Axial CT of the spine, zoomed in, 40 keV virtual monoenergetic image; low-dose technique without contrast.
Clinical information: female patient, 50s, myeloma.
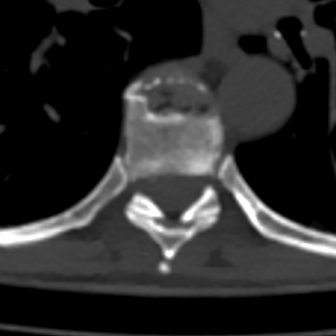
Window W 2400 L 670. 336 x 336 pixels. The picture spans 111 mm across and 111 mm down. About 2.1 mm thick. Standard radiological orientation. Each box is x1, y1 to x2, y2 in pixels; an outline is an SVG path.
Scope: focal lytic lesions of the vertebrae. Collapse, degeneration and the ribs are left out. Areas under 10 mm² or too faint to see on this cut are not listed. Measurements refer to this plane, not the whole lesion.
The slice lies in the thoracic spine.
The vertebra's cross-section is at x1=127 y1=93 x2=220 y2=257.
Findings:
No lytic lesion was outlined on this cut.